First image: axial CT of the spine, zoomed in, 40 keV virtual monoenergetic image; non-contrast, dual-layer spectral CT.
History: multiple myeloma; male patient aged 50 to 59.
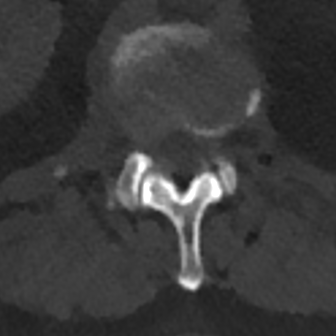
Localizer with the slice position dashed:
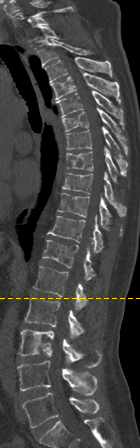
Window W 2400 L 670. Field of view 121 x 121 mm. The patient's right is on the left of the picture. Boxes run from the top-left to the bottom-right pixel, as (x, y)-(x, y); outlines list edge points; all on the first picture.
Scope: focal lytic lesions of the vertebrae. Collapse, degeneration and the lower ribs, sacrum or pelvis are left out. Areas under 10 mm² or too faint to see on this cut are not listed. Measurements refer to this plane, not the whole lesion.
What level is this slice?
The slice cuts parts of L1 and L2.
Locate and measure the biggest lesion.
No lytic lesion is recorded on this cut.